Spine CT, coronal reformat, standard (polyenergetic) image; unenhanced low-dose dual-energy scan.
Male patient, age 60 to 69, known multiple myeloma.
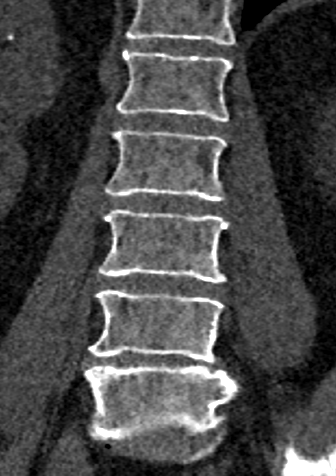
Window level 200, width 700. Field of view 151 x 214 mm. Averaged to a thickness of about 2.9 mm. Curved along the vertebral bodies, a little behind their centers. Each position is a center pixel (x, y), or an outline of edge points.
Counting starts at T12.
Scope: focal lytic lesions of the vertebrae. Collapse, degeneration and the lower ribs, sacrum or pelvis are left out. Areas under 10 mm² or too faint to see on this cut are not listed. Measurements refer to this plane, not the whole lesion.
Vertebrae in view: T12 to L5.
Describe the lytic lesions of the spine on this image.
Focal lytic lesion, 5 mm, at center (146, 80).
Focal lytic lesion, 8 mm, at center (213, 100).
Focal lytic lesion, 6 mm, at center (144, 178).
Focal lytic lesion, 12 mm, at center (204, 161).
Focal lytic lesion, 6 mm, at center (123, 304).